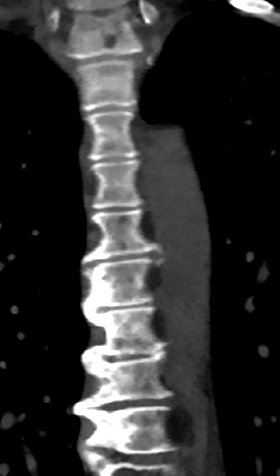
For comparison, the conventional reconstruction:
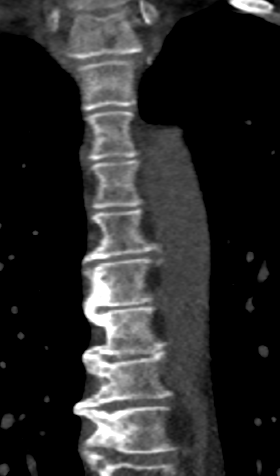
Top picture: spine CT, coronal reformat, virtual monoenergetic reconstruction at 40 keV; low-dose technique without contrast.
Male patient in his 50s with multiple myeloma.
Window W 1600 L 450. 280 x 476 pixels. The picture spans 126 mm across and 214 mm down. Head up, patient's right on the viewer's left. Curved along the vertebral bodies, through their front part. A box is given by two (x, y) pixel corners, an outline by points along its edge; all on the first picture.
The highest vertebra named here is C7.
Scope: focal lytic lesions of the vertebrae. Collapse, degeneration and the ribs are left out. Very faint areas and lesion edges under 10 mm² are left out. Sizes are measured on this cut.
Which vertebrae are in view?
Levels shown: C7 to T10.
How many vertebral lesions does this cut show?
Four osteolytic lesions.
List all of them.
0.7 x 0.5 cm osteolytic lesion, at (104, 36)-(116, 47).
0.5 x 0.3 cm osteolytic lesion, at (104, 143)-(115, 149).
0.5 x 0.3 cm osteolytic lesion, at (117, 240)-(126, 249).
Partly shown osteolytic lesion, at (113, 468)-(163, 475).